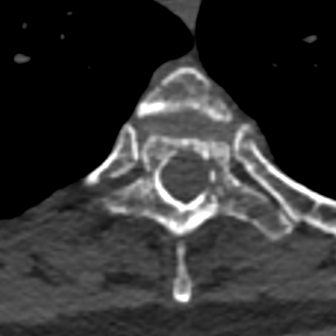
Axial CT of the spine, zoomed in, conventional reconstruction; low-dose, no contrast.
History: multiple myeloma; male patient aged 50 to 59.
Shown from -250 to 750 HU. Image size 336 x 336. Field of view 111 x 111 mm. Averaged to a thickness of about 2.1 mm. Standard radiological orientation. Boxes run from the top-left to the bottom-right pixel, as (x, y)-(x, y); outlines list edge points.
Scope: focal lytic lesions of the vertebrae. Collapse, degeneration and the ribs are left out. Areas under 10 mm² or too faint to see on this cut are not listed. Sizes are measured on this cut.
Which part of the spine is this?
Region: thoracic spine.
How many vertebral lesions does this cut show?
One focal lytic lesion.
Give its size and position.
- 0.8 x 0.4 cm focal lytic lesion, at (164, 83)-(184, 96).